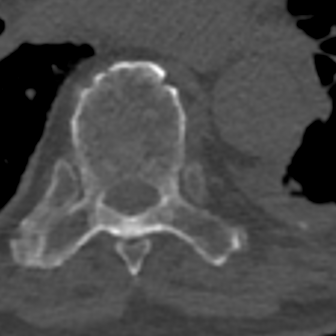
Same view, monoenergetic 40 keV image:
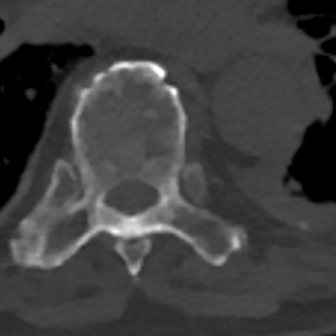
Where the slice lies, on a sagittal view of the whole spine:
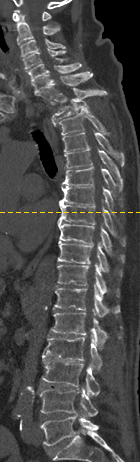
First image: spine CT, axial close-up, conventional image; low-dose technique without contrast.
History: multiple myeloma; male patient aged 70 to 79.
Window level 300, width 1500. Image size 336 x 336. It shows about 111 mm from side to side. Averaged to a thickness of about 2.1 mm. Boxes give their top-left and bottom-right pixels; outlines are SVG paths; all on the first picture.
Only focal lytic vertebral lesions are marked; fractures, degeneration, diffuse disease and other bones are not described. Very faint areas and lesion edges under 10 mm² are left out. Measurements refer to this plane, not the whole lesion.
Levels in the slice: T7 and T8.
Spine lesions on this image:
| Label | Size on this cut | Position |
|---|---|---|
| osteolytic lesion | 21 x 9 mm | seen as 2 separate areas, of which the first was measured, outline M128 81L148 83L151 86L148 94L156 100L166 101L175 110L170 126H157L155 122L158 119V113L153 108H148L141 99H130L123 95V86Z and outline M144 121L151 122V133L154 139L168 151L165 155L147 158L146 134L138 128V125Z |